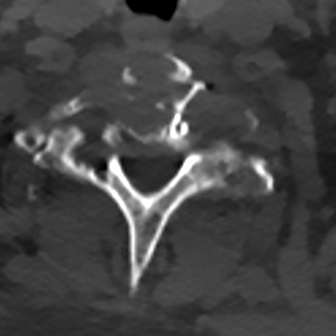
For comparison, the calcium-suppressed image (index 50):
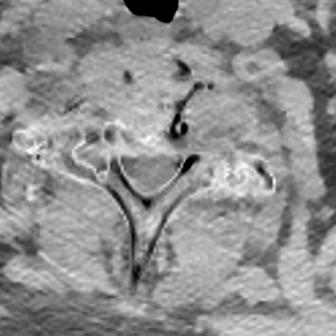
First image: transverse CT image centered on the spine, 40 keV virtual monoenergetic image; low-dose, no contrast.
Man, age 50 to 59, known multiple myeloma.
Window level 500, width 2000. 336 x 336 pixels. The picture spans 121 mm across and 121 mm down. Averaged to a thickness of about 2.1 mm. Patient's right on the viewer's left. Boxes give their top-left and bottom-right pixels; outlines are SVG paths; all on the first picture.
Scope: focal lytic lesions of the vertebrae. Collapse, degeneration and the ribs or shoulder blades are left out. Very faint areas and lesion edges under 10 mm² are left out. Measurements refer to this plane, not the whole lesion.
Cervical and thoracic spine.
The slice cuts parts of C6, C7 and T1.
Spine lesions on this image:
| Label | Size on this cut | Position |
|---|---|---|
| focal lytic lesion | 30 x 21 mm | in 2 parts (size of the first), outline M155 54L174 63L173 70L167 74L169 80L174 84H186L188 89L182 96L172 98L168 123L160 124L153 132L140 134L134 129V116L140 111L137 96L130 91L137 85V80L130 70L136 62L147 60Z and outline M92 122L103 123L104 129L101 139L113 148L120 143L122 130L128 137L121 151H113L106 156V166L100 172H97L91 164L80 161L75 155V150L86 140L81 126Z |